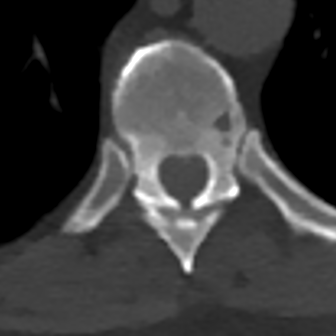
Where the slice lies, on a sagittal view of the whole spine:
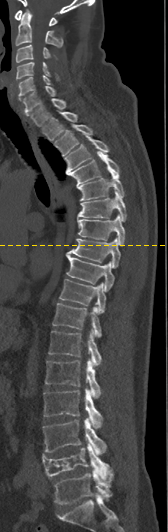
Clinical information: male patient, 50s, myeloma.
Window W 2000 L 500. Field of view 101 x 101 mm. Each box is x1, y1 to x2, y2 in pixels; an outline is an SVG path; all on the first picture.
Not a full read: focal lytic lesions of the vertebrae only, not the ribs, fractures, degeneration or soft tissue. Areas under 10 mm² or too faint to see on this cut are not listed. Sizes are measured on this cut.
First image: axial CT of the spine, zoomed in, virtual monoenergetic reconstruction at 40 keV; unenhanced low-dose dual-energy scan.
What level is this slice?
Levels in the slice: T7 and T8.
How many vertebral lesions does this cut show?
One osteolytic lesion.
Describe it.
6 mm osteolytic lesion, at x1=213 y1=112 x2=231 y2=130.